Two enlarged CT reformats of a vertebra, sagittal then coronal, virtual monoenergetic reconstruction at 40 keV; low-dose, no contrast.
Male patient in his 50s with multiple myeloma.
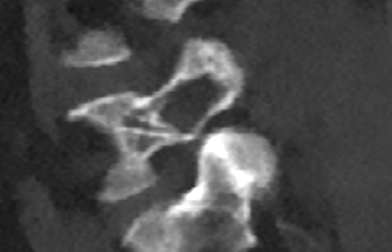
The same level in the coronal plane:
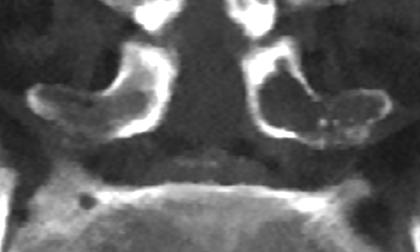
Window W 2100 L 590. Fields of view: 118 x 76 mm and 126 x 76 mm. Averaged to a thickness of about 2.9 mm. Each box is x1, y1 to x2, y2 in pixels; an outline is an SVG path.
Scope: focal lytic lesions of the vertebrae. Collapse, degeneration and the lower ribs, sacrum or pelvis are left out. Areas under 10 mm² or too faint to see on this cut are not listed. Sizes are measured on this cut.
Region: lumbar spine.
The pictures are centered on L5. Neighbors in view: L4.
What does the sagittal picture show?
20 mm osteolytic lesion, at x1=161 y1=76 x2=221 y2=132.
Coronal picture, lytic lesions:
20 mm osteolytic lesion, at x1=262 y1=72 x2=323 y2=131.
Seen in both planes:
Sagittal x1=161 y1=76 x2=221 y2=132 matches coronal x1=262 y1=72 x2=323 y2=131; AP 18 mm, transverse 18 mm, craniocaudal 18 mm.